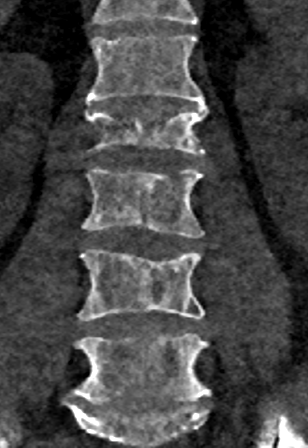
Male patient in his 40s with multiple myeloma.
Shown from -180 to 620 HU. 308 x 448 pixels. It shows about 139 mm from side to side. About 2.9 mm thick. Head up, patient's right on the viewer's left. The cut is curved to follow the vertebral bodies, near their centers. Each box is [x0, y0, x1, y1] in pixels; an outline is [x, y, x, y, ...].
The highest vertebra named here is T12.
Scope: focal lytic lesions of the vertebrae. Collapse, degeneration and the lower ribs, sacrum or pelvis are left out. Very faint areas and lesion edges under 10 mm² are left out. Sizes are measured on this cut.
Coronal reconstruction of a spine CT, conventional reconstruction; unenhanced low-dose dual-energy scan.
The image shows T12 to L5.
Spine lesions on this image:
Focal osteolytic lesion, 7 by 3 mm, at [164, 4, 177, 11].
Focal osteolytic lesion, 9 by 7 mm, at [108, 73, 125, 89].
Focal osteolytic lesion, 9 by 5 mm, at [165, 76, 184, 88].
Focal osteolytic lesion, 17 by 8 mm, outline [117, 117, 129, 118, 132, 127, 119, 130, 112, 134, 98, 126, 96, 123, 97, 121, 101, 121, 104, 126, 110, 125].
Focal osteolytic lesion, 23 by 14 mm, outline [170, 173, 182, 175, 182, 194, 175, 198, 177, 201, 180, 201, 178, 204, 180, 212, 177, 214, 178, 218, 175, 221, 163, 222, 162, 220, 170, 216, 170, 212, 164, 209, 173, 209, 175, 202, 173, 200, 160, 199, 159, 206, 151, 206, 157, 202, 156, 199, 151, 198, 151, 194, 155, 191, 156, 181, 165, 181, 168, 187, 172, 186, 168, 176].
Focal osteolytic lesion, 8 by 5 mm, at [151, 281, 163, 299].
Focal osteolytic lesion, 11 by 6 mm, at [164, 265, 184, 283].
Focal osteolytic lesion, 6 by 4 mm, at [188, 302, 197, 313].
Focal osteolytic lesion, 8 by 7 mm, at [113, 346, 130, 360].
Focal osteolytic lesion, 11 by 7 mm, at [162, 342, 176, 364].